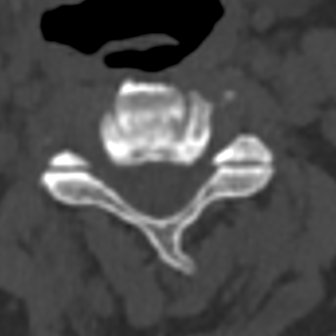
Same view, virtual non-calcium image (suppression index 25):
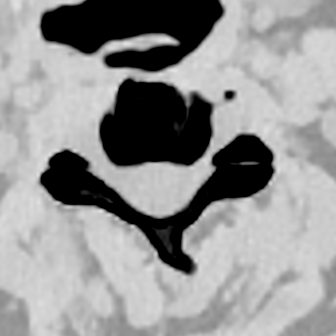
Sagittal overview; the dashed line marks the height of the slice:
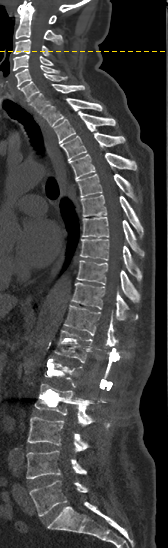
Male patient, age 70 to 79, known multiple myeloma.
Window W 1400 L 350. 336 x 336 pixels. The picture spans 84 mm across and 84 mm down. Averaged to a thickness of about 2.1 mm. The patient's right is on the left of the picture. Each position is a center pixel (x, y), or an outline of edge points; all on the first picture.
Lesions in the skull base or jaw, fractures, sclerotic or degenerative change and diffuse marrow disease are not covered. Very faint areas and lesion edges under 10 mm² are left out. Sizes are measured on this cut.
Top picture: transverse CT image centered on the spine, conventional reconstruction; low-dose, no contrast.
The slice cuts parts of C3 and C4.
Spine lesions on this image:
No focal lytic lesion is marked on this image.